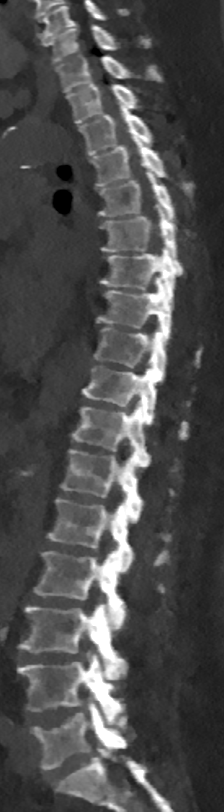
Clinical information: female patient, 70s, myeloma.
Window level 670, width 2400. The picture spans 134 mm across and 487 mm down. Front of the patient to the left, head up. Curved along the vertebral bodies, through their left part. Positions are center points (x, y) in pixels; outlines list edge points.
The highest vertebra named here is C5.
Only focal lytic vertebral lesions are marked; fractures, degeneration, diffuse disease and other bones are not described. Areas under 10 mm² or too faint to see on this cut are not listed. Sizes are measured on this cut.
Spine CT, sagittal reformat, virtual monoenergetic reconstruction at 40 keV; unenhanced low-dose dual-energy scan.
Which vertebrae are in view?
Vertebrae in view: C5 to L5.
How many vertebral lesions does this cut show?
Five lytic lesions.
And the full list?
1.0 x 0.5 cm lytic lesion, at center (103, 169).
0.8 x 0.6 cm lytic lesion, at center (124, 198).
1.6 x 0.9 cm lytic lesion, at center (109, 385).
1.0 x 0.8 cm lytic lesion, at center (100, 470).
1.2 x 0.9 cm lytic lesion, at center (64, 626).